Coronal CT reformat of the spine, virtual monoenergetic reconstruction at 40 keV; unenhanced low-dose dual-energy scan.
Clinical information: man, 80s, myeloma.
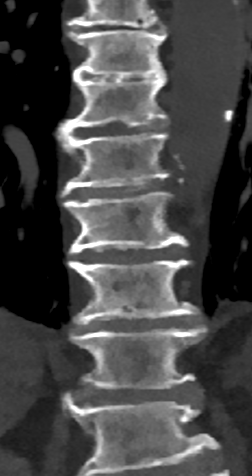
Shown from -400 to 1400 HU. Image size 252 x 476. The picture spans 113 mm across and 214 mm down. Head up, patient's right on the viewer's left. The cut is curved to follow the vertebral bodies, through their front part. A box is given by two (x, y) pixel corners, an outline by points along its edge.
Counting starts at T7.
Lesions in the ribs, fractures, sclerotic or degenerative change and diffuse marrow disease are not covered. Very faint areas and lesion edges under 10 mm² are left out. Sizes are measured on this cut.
Levels shown: T7 to L2.
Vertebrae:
T7: (68, 0)-(157, 26)
T8: (69, 30)-(165, 77)
T9: (62, 77)-(165, 132)
T10: (62, 134)-(167, 193)
T11: (64, 192)-(187, 253)
T12: (69, 260)-(198, 322)
L1: (71, 329)-(204, 388)
L2: (67, 398)-(218, 475)
Spine lesions on this image:
[{"label": "lytic lesion", "size": "6 by 4 mm", "location": "(124, 155)-(133, 167)"},
{"label": "lytic lesion", "size": "8 by 6 mm", "location": "(125, 205)-(139, 221)"}]